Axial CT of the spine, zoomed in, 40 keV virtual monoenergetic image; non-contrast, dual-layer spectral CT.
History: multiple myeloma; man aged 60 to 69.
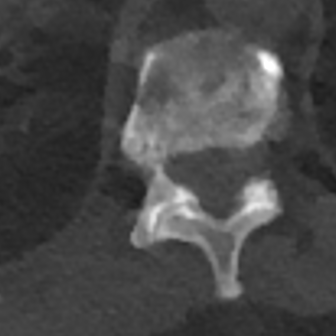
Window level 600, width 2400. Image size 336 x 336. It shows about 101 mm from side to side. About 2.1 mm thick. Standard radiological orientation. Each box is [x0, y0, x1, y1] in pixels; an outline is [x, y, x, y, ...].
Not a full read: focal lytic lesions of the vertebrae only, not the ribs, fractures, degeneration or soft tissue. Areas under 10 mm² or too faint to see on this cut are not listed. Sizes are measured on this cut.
The slice lies in the thoracic spine.
Levels in the slice: T11 and T12.
T12 lies at [121, 30, 283, 247].
Findings:
No lytic lesion was outlined on this cut.